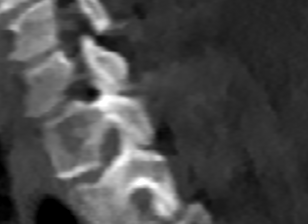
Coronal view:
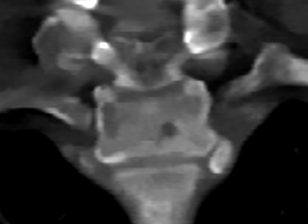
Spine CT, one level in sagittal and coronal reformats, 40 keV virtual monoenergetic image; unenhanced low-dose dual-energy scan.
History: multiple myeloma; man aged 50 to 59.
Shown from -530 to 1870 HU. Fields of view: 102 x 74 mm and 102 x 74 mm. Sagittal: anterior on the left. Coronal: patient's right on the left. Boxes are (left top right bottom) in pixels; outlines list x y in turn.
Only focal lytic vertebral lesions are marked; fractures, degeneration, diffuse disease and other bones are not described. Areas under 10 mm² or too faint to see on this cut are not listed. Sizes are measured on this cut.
Cervical and thoracic spine.
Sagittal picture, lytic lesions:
- 12 by 8 mm focal osteolytic lesion, at (55 117 81 154).
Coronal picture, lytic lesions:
- 12 by 6 mm focal osteolytic lesion, at (101 103 120 138).
- 6 by 4 mm focal osteolytic lesion, at (160 123 176 134).
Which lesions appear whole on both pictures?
The lesion at (55 117 81 154) (sagittal) is the one at (101 103 120 138) (coronal): 9 mm front to back, 6 mm side to side, 12 mm tall.